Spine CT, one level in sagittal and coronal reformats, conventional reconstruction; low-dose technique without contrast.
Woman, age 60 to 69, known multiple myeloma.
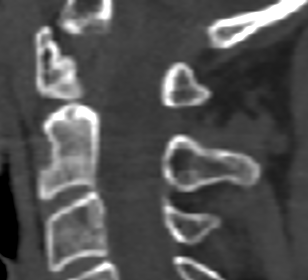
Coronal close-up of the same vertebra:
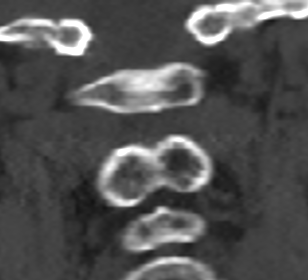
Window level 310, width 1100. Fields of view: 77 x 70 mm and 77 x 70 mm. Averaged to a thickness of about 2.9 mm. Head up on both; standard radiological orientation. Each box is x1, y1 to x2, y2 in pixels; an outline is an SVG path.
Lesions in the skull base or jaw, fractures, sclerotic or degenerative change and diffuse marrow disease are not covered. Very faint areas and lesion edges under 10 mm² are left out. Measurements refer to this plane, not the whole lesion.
The pictures show the cervical spine.
Centered on C2. Also in view: C1, C3 and C4.
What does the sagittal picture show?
| Finding | Size | Location |
|---|---|---|
| focal osteolytic lesion | 5 by 3 mm | x1=174 y1=151 x2=186 y2=169 |
| focal osteolytic lesion | 5 by 3 mm | x1=76 y1=209 x2=87 y2=227 |
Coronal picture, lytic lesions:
| Label | Size on this cut | Position |
|---|---|---|
| focal osteolytic lesion | 6 by 5 mm | x1=169 y1=151 x2=188 y2=169 |
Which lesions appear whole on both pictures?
The lesion at x1=174 y1=151 x2=186 y2=169 (sagittal) is the one at x1=169 y1=151 x2=188 y2=169 (coronal): 3 mm front to back, 5 mm side to side, 5 mm tall.